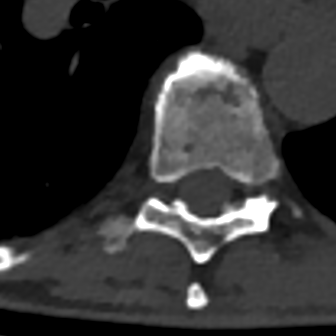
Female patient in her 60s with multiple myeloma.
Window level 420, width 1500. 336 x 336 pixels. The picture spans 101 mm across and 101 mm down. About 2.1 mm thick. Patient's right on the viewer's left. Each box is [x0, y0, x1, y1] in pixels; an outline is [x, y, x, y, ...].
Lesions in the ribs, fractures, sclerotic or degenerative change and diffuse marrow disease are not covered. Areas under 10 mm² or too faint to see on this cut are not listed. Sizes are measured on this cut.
Transverse CT image centered on the spine, 40 keV virtual monoenergetic image; low-dose, no contrast.
Region: thoracic spine.
The vertebra's cross-section is at [103, 52, 271, 263].
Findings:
- Focal osteolytic lesion, 2.0 x 0.7 cm, outline [230, 83, 233, 92, 239, 97, 238, 106, 225, 103, 217, 93, 210, 93, 201, 100, 189, 97, 183, 106, 175, 102, 176, 88, 191, 93, 199, 88, 224, 91].